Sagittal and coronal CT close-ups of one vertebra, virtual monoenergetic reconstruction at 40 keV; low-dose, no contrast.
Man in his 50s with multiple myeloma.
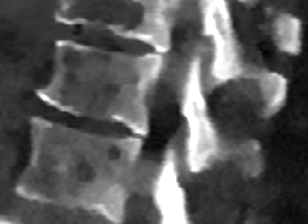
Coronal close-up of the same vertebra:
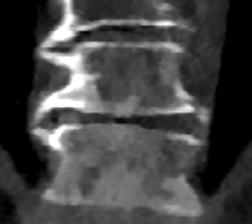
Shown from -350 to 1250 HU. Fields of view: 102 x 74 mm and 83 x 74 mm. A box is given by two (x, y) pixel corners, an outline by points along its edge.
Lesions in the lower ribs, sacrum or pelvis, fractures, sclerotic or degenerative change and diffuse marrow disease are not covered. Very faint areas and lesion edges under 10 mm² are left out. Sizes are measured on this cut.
The pictures show the thoracic spine.
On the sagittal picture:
- Osteolytic lesion, partly visible, at (69, 0)-(143, 29).
- Osteolytic lesion, 14 by 6 mm, outline (66, 53) (77, 57) (81, 65) (73, 72) (78, 78) (78, 83) (63, 94) (60, 89) (67, 73) (64, 62).
- Osteolytic lesion, 7 by 6 mm, at (77, 161)-(95, 181).
- Osteolytic lesion, 6 by 4 mm, at (108, 144)-(119, 159).
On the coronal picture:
Osteolytic lesion, partly visible, at (76, 0)-(155, 20).
Osteolytic lesion, 15 by 6 mm, outline (140, 50) (151, 51) (152, 56) (158, 59) (156, 70) (161, 80) (157, 92) (149, 86) (148, 83) (154, 73) (147, 67) (147, 56) (139, 53).
Osteolytic lesion, 11 by 6 mm, at (79, 166)-(98, 196).
Osteolytic lesion, 8 by 4 mm, at (159, 140)-(175, 161).
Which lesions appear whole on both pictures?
The lesion at (60, 53)-(81, 94) (sagittal) is the one at (139, 50)-(161, 92) (coronal): 7 mm front to back, 7 mm side to side, 14 mm tall.